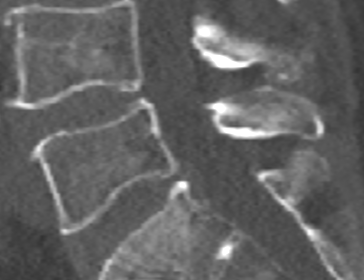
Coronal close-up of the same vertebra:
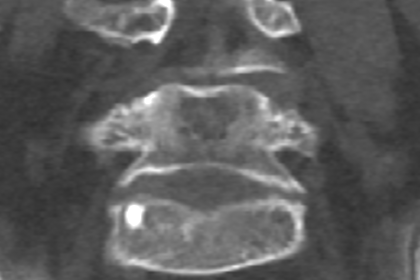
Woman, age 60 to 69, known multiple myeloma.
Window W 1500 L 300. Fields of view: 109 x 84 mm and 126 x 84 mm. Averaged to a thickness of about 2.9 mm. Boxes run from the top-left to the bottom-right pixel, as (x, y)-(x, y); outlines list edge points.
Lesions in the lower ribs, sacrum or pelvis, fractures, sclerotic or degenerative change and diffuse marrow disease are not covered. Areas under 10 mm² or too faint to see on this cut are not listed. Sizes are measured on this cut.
Two enlarged CT reformats of a vertebra, sagittal then coronal, conventional reconstruction; unenhanced low-dose dual-energy scan.
Lumbar spine.
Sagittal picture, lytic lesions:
5 mm focal lytic lesion, at (66, 73)-(81, 83). 18 mm focal lytic lesion, outline (141, 110) (144, 110) (150, 119) (144, 124) (144, 135) (153, 136) (156, 140) (159, 150) (166, 159) (162, 164) (146, 166) (144, 161) (147, 152) (129, 150) (125, 145) (125, 129) (122, 125); about 60 HU inside.
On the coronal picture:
17 mm focal lytic lesion, at (180, 97)-(235, 139); about 80 HU inside.
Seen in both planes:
Sagittal (122, 110)-(166, 166) matches coronal (180, 97)-(235, 139); AP 13 mm, transverse 17 mm, craniocaudal 17 mm.